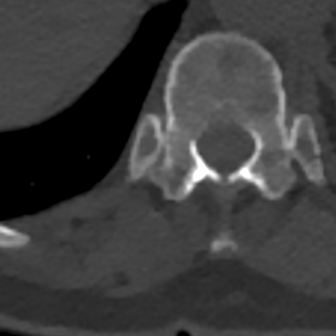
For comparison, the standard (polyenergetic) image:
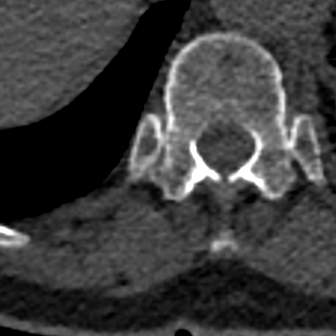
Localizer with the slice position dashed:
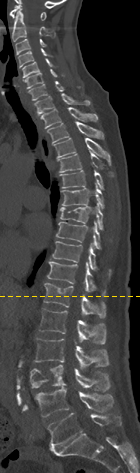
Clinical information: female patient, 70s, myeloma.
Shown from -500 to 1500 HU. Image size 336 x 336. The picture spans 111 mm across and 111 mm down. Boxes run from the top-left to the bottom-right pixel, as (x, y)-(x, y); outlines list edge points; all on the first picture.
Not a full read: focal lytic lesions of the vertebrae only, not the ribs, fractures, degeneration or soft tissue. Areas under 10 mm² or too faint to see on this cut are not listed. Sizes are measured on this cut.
Top picture: axial CT of the spine, zoomed in, monoenergetic 40 keV image; low-dose technique without contrast.
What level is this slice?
This is T12.
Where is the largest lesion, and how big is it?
- Focal lytic lesion, 1.0 x 0.7 cm, outline (235, 45) (239, 65) (228, 69) (224, 66) (217, 67) (217, 54) (221, 62) (223, 56).